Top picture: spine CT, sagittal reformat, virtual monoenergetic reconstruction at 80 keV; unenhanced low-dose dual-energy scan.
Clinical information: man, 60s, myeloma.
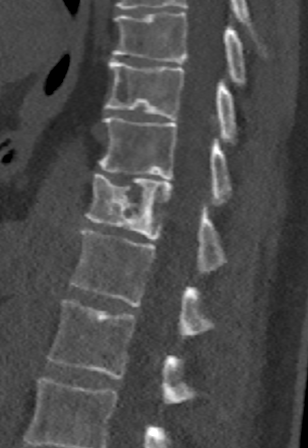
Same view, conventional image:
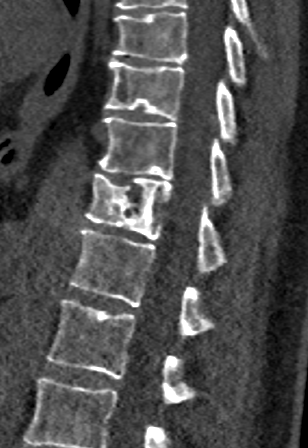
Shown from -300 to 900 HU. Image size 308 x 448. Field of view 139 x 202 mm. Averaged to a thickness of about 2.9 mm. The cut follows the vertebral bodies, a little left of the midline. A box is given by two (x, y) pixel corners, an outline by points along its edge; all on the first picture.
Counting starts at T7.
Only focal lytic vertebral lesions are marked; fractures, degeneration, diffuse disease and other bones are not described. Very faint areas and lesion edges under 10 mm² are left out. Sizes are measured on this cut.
Levels shown: T7 to L2.
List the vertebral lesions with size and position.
Focal osteolytic lesion, 13 by 5 mm, at (117, 72)-(127, 101). 5 by 3 mm focal osteolytic lesion, at (91, 412)-(100, 418).
In all, two focal osteolytic lesions on this image. Largest: 13 by 5 mm.